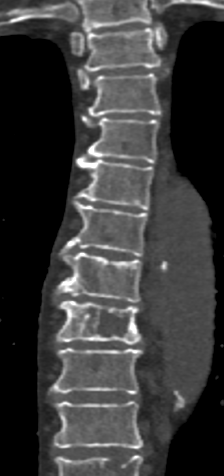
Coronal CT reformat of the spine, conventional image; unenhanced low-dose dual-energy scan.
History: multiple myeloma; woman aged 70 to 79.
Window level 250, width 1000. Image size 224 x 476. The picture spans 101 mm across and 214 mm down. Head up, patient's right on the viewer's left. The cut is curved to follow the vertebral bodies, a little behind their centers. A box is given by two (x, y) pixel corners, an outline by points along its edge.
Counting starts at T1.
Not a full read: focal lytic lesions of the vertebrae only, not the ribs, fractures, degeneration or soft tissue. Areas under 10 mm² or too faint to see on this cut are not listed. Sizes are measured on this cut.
The image shows T1 to T11.
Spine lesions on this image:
| Label | Size on this cut | Position |
|---|---|---|
| focal lytic lesion | 9 x 5 mm | (83, 274)-(97, 290) |
| focal lytic lesion | 16 x 12 mm | in 2 parts (size of the first), (98, 310)-(129, 336) and (87, 308)-(94, 332) |
| focal lytic lesion | 10 x 7 mm | (91, 354)-(106, 371) |